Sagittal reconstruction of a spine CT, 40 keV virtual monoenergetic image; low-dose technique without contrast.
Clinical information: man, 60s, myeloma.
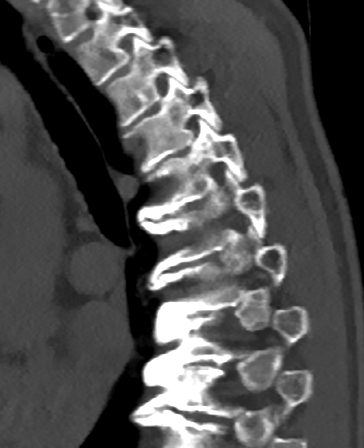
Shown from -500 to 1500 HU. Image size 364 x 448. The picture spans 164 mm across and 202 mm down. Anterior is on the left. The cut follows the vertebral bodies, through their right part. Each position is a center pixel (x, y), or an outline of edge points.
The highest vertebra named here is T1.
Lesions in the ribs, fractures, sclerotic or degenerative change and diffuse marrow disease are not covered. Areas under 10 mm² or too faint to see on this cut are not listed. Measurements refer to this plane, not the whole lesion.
The image shows T1 to T10.
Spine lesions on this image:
9 by 4 mm lytic lesion, at center (108, 54).
5 by 4 mm lytic lesion, at center (198, 97).